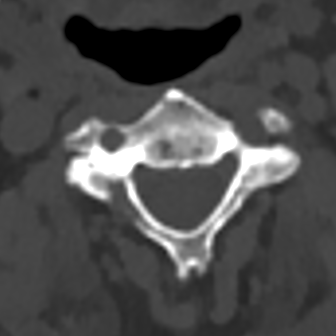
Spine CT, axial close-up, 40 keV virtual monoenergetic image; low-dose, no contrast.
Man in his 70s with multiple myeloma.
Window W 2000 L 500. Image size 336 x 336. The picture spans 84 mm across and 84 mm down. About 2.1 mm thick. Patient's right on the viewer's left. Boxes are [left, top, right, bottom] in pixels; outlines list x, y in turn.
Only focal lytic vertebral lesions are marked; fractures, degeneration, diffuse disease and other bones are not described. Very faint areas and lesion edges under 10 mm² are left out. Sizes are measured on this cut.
Cervical spine.
This is C3.
C3 lies at [66, 89, 299, 280].
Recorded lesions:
Focal osteolytic lesion, 0.5 x 0.4 cm, at [159, 140, 173, 159].
Total: one focal osteolytic lesion.